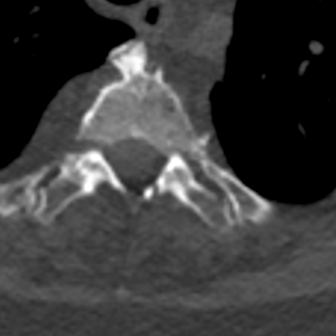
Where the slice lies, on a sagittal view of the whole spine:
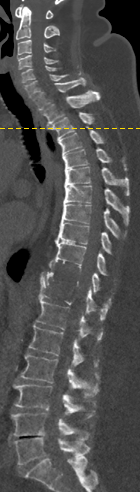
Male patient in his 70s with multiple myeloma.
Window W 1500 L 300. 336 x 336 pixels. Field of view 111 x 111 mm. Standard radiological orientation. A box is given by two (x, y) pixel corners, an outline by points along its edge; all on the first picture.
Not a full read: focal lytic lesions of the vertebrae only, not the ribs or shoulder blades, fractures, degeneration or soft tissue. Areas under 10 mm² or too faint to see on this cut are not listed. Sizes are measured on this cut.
First image: axial CT of the spine, zoomed in, conventional image; low-dose technique without contrast.
Levels in the slice: T2 and T3.
Findings:
No lytic lesion was outlined on this cut.